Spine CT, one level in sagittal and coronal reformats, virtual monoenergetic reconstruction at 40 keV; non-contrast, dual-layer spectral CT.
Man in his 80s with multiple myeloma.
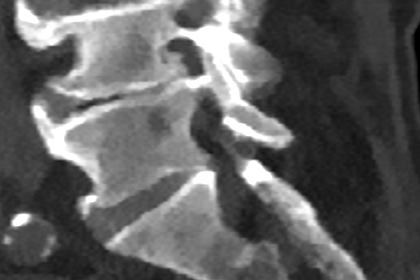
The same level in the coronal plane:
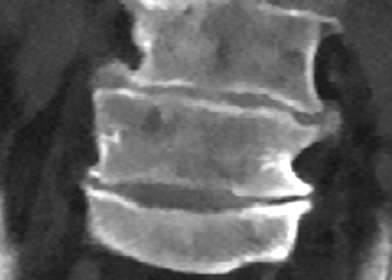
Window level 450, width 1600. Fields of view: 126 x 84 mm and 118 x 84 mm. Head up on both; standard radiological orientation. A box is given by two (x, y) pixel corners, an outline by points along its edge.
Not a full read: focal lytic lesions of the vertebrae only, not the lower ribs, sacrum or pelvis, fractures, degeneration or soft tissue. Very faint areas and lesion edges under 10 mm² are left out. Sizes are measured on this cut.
Region: lumbar spine.
The pictures are centered on L5. Also in view: L3 and L4.
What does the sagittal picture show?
- 0.8 x 0.5 cm osteolytic lesion, at (148, 110)-(169, 134).
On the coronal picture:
0.9 x 0.5 cm osteolytic lesion, at (142, 109)-(160, 136).
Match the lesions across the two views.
Sagittal (148, 110)-(169, 134) matches coronal (142, 109)-(160, 136); AP 6 mm, transverse 6 mm, craniocaudal 8 mm.